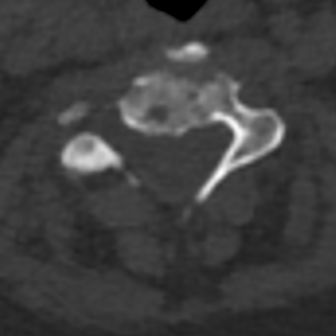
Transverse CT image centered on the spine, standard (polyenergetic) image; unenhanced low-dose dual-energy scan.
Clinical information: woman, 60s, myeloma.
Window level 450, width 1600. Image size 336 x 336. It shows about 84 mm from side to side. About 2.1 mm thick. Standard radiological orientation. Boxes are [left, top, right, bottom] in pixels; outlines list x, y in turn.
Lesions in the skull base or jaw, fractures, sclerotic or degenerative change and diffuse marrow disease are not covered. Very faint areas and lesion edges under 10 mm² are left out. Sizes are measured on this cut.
The slice lies in the cervical spine.
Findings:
Focal lytic lesion, 5 x 5 mm, at [148, 105, 167, 123].
Summary: one focal lytic lesion.